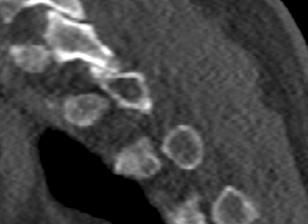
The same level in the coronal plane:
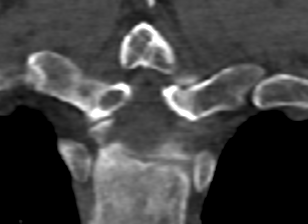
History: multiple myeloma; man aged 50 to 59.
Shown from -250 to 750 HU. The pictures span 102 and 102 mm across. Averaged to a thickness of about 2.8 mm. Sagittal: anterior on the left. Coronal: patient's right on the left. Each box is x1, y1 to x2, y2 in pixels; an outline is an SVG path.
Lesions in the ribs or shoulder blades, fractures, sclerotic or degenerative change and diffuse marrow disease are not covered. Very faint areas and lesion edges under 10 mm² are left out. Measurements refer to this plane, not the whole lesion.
Sagittal and coronal CT close-ups of one vertebra, standard (polyenergetic) image; unenhanced low-dose dual-energy scan.
The pictures show the cervical and thoracic spine.
The pictures are centered on T2. Also in view: C7, T1, T3 and T4.
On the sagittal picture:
Osteolytic lesion, 10 mm, at x1=110 y1=78 x2=140 y2=100; about -20 HU inside. 10 mm osteolytic lesion, at x1=172 y1=131 x2=196 y2=162; about 20 HU inside.
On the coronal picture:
6 mm osteolytic lesion, at x1=102 y1=91 x2=120 y2=105. 19 mm osteolytic lesion, outline M242 71L246 72L242 82L228 86L217 103L207 109L202 108L197 99L207 86L214 84L220 78H228Z; about 0 HU inside.
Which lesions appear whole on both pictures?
The lesion at x1=110 y1=78 x2=140 y2=100 (sagittal) is the one at x1=197 y1=71 x2=246 y2=109 (coronal).